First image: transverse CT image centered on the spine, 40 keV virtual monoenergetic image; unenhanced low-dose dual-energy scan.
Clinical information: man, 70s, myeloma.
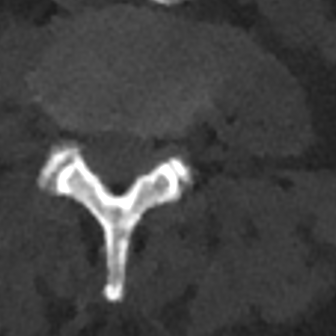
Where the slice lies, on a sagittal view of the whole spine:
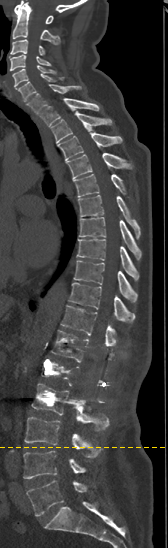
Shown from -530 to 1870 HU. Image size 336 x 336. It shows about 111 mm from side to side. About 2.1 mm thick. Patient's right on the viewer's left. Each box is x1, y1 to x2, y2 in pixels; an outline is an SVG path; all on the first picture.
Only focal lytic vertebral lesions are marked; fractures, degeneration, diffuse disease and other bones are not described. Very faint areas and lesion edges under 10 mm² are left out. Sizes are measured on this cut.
The slice cuts parts of L3 and L4.
Vertebra: x1=54 y1=158 x2=180 y2=298.
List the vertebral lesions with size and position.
No lytic lesion was outlined on this cut.